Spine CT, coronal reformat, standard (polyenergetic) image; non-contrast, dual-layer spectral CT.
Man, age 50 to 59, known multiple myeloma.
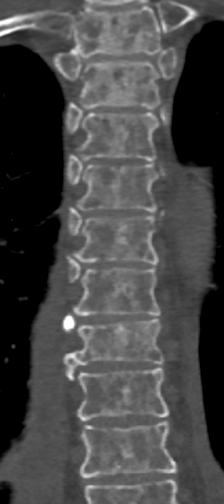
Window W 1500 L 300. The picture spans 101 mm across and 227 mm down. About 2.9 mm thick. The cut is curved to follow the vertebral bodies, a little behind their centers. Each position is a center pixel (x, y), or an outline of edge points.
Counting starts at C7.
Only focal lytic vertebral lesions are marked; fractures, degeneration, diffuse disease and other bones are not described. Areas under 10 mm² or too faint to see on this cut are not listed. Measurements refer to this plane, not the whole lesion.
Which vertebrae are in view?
Vertebrae in view: C7 to T10.
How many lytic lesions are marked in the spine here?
15 focal lytic lesions.
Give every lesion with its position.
Focal lytic lesion, 8 x 6 mm, at center (90, 29).
Focal lytic lesion, 6 x 4 mm, at center (90, 46).
Focal lytic lesion, 7 x 5 mm, at center (127, 42).
Focal lytic lesion, 12 x 7 mm, seen as 2 separate areas, of which the first was measured, center (141, 24) and center (151, 46); about 120 HU inside.
Focal lytic lesion, 7 x 4 mm, seen as 4 separate areas, of which the first was measured, center (88, 73), center (145, 96), center (116, 75) and center (143, 80).
Focal lytic lesion, 18 x 12 mm, seen as 2 separate areas, of which the first was measured, center (98, 136) and center (138, 137); about 110 HU inside.
Focal lytic lesion, 16 x 13 mm, seen as 3 separate areas, of which the first was measured, outline (140, 172) (144, 174) (141, 188) (149, 196) (151, 201) (149, 205) (144, 205) (138, 199) (131, 199) (130, 195) (123, 196) (120, 192) (121, 188) (138, 189) (135, 176), center (108, 177) and center (93, 203); about 100 HU inside.
Focal lytic lesion, 14 x 10 mm, seen as 3 separate areas, of which the first was measured, center (102, 236), center (138, 231) and center (142, 249); about 70 HU inside.
Focal lytic lesion, 17 x 11 mm, at center (99, 292); about 80 HU inside.
Focal lytic lesion, 16 x 7 mm, seen as 2 separate areas, of which the first was measured, center (143, 292) and center (124, 303); about 70 HU inside.
Focal lytic lesion, 8 x 3 mm, at center (104, 332).
Focal lytic lesion, 4 x 3 mm, at center (154, 355).
Focal lytic lesion, 23 x 16 mm, seen as 2 separate areas, of which the first was measured, center (103, 395) and center (145, 384); about 60 HU inside.
Focal lytic lesion, 20 x 10 mm, seen as 2 separate areas, of which the first was measured, outline (133, 434) (141, 434) (144, 437) (146, 444) (145, 448) (149, 456) (163, 455) (166, 458) (166, 464) (163, 467) (151, 467) (150, 463) (152, 461) (148, 457) (143, 460) (138, 460) (133, 450) (133, 439) (131, 437) and center (93, 464); about 80 HU inside.
Focal lytic lesion, partly visible, seen as 2 separate areas, center (153, 493) and center (101, 496); about 70 HU inside.